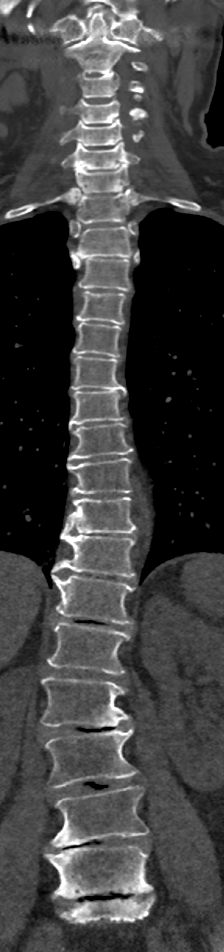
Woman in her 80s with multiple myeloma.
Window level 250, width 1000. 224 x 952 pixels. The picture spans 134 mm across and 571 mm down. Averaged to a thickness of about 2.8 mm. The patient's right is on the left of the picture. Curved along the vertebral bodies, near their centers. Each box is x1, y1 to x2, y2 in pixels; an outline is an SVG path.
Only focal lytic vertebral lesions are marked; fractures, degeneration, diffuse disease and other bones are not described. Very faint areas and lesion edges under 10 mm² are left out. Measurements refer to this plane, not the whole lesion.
Coronal CT reformat of the spine, conventional image; non-contrast, dual-layer spectral CT.
Levels shown: C1 to L5.
Findings:
| Finding | Size | Location |
|---|---|---|
| focal lytic lesion | 9 x 5 mm | x1=87 y1=301 x2=95 y2=315 |
| focal lytic lesion | 8 x 5 mm | x1=102 y1=503 x2=115 y2=511 |